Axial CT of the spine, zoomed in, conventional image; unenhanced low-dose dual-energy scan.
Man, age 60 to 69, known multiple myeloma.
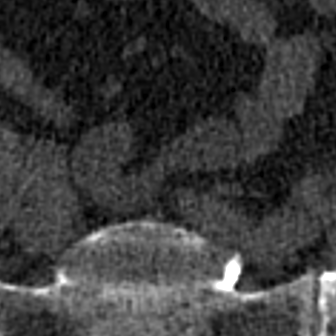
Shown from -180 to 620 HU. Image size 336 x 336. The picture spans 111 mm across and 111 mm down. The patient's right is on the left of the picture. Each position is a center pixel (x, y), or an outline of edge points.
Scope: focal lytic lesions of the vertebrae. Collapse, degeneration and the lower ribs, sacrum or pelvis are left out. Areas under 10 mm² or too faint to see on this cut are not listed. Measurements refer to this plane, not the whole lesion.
Region: lumbar spine.
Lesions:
No focal lytic lesion is marked on this image.